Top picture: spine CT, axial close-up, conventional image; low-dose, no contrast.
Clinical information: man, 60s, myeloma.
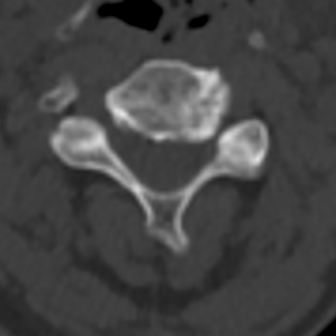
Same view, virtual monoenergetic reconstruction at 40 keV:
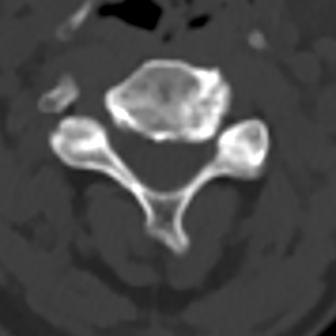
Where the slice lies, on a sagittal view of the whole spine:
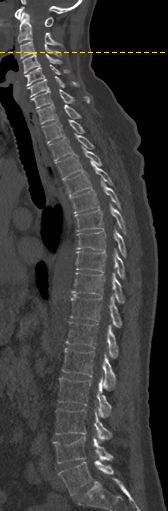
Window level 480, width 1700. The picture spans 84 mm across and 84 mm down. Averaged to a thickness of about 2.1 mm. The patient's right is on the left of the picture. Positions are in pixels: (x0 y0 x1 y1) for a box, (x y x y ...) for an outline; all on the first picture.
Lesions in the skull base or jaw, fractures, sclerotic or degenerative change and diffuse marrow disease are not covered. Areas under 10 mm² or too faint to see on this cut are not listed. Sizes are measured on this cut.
Levels in the slice: C3 and C4.
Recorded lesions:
No lytic lesion is recorded on this cut.